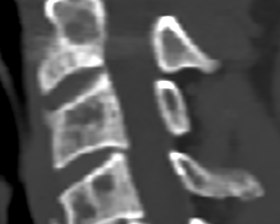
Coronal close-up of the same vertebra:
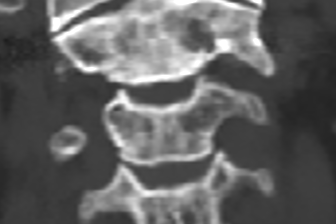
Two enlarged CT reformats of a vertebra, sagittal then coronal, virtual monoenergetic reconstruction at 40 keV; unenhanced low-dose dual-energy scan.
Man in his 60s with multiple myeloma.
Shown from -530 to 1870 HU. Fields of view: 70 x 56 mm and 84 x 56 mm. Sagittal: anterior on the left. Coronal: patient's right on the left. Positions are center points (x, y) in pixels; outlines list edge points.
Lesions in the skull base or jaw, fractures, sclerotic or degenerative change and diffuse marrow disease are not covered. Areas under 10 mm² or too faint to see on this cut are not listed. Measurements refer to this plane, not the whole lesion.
The pictures show the cervical spine.
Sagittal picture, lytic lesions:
[{"label": "osteolytic lesion", "size": "8 mm", "location": "center (84, 115)"},
{"label": "osteolytic lesion", "size": "partly shown", "location": "outline (79, 194) (95, 213) (77, 223) (73, 205)"},
{"label": "osteolytic lesion", "size": "5 mm", "location": "center (102, 183)"}]
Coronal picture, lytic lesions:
[{"label": "osteolytic lesion", "size": "8 mm", "location": "outline (192, 21) (197, 22) (199, 30) (210, 38) (208, 47) (192, 37) (188, 27)"},
{"label": "osteolytic lesion", "size": "11 mm", "location": "center (199, 118)"},
{"label": "osteolytic lesion", "size": "partly shown", "location": "center (188, 215)"}]
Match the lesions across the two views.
Sagittal center (84, 115) matches coronal center (199, 118); AP 8 mm, transverse 10 mm, craniocaudal 7 mm.